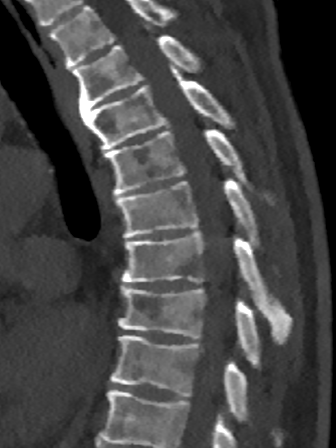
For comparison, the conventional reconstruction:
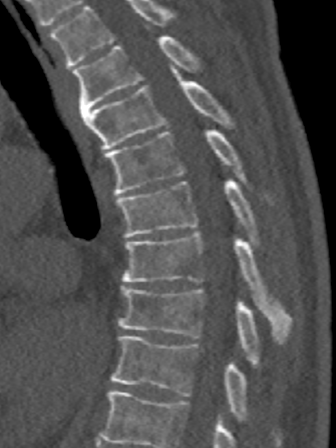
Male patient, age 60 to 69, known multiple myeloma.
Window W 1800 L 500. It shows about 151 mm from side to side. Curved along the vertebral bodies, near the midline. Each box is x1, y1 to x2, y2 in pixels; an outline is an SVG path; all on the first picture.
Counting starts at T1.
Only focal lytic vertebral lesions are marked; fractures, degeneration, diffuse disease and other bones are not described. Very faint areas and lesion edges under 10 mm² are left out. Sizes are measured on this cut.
Top picture: spine CT, sagittal reformat, virtual monoenergetic reconstruction at 40 keV; low-dose, no contrast.
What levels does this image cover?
The image shows T1 to T10.
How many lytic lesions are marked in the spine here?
Ten focal lytic lesions.
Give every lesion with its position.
- Focal lytic lesion, 5 mm, at x1=90 y1=21 x2=100 y2=31.
- Focal lytic lesion, 11 mm, at x1=90 y1=76 x2=112 y2=96.
- Focal lytic lesion, 12 mm, at x1=95 y1=110 x2=116 y2=132.
- Focal lytic lesion, 16 mm, outline M140 95H143L145 99L144 102L153 108V122L143 111H141L142 108L140 106H125V102L128 101L129 98L134 100Z.
- Focal lytic lesion, 8 mm, at x1=133 y1=147 x2=148 y2=163.
- Focal lytic lesion, 8 mm, at x1=146 y1=163 x2=160 y2=176.
- Focal lytic lesion, 9 mm, at x1=174 y1=190 x2=187 y2=207.
- Focal lytic lesion, 12 mm, at x1=175 y1=260 x2=201 y2=277.
- Focal lytic lesion, 14 mm, at x1=133 y1=297 x2=160 y2=319.
- Focal lytic lesion, 6 mm, at x1=131 y1=369 x2=143 y2=379.